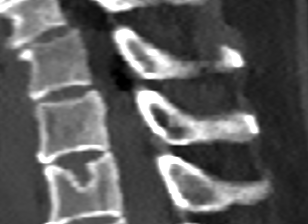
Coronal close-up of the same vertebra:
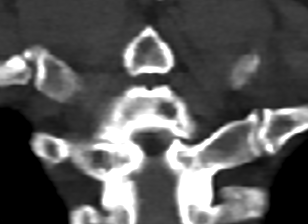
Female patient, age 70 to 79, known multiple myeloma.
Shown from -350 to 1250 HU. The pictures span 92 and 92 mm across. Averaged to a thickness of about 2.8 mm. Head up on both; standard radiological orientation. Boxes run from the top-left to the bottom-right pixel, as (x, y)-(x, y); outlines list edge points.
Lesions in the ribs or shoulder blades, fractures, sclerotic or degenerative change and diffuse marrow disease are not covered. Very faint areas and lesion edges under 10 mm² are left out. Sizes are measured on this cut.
Sagittal and coronal CT close-ups of one vertebra, virtual monoenergetic reconstruction at 40 keV; low-dose technique without contrast.
Region: cervical and thoracic spine.
Centered on T2. Also in view: C7, T1, T3 and T4.
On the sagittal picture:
12 x 4 mm lytic lesion, outline (153, 108) (168, 116) (170, 127) (185, 127) (186, 133) (179, 138) (171, 135) (159, 124). 7 x 3 mm lytic lesion, at (185, 191)-(206, 202).
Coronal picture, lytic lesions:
6 x 4 mm lytic lesion, at (158, 103)-(176, 117).
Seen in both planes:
Sagittal (153, 108)-(186, 138) matches coronal (158, 103)-(176, 117); AP 10 mm, transverse 6 mm, craniocaudal 9 mm.